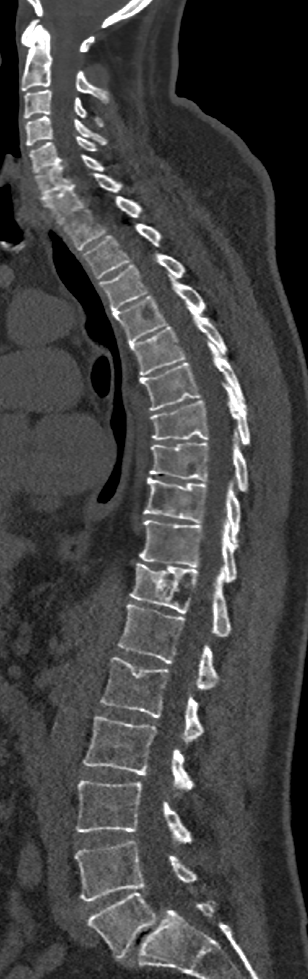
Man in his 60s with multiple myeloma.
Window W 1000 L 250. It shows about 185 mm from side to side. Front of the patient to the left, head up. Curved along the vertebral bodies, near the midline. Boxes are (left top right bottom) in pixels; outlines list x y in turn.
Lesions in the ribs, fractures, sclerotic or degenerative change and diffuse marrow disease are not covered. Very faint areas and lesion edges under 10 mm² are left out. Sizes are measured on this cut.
Sagittal CT reformat of the spine, conventional reconstruction; unenhanced low-dose dual-energy scan.
Vertebrae in view: C1 to L5.
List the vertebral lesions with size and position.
Focal lytic lesion, 6 x 3 mm, at (41 73 45 81).
Focal lytic lesion, 9 x 8 mm, at (141 306 153 319).
Focal lytic lesion, 7 x 5 mm, at (187 463 195 473).
Focal lytic lesion, 16 x 10 mm, at (152 487 172 509).
Focal lytic lesion, 20 x 9 mm, outline (186 573 189 573 190 578 189 582 186 583 184 587 191 591 188 593 189 596 183 604 180 604 178 601 174 600 173 596 175 593 180 591 179 585).